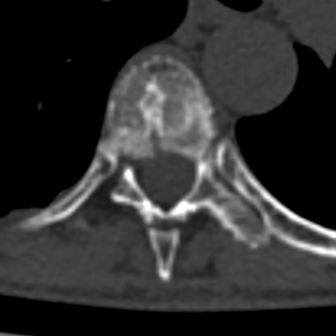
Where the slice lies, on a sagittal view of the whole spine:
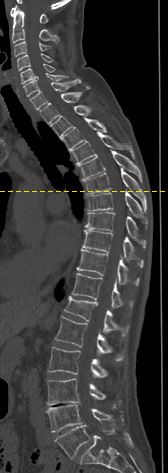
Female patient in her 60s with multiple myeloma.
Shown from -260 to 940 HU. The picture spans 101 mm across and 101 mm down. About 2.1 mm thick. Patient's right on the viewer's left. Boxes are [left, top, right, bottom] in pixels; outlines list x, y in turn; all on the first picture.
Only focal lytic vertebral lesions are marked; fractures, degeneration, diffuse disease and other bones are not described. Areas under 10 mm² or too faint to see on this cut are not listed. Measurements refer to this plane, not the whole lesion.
First image: spine CT, axial close-up, standard (polyenergetic) image; low-dose technique without contrast.
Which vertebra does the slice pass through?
Levels in the slice: T6 and T7.
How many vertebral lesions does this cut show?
One focal lytic lesion.
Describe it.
- 6 by 3 mm focal lytic lesion, at [150, 62, 168, 74].